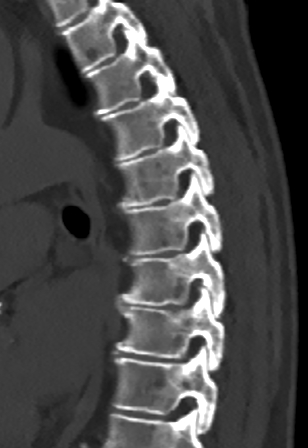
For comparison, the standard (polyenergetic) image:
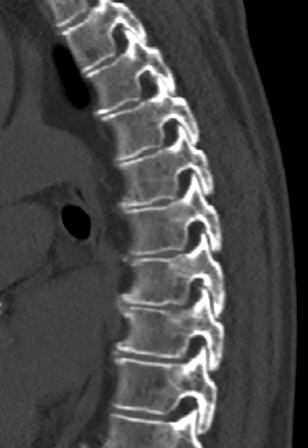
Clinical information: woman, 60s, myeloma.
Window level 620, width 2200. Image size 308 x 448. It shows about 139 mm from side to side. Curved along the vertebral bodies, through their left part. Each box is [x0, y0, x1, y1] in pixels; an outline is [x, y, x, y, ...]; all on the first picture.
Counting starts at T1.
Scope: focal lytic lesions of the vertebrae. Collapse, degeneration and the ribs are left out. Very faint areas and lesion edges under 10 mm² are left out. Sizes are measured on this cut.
Top picture: sagittal CT reformat of the spine, monoenergetic 40 keV image; unenhanced low-dose dual-energy scan.
Levels shown: T1 to T10.
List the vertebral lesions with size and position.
Osteolytic lesion, 6 x 5 mm, at [87, 48, 97, 60].
Osteolytic lesion, 7 x 3 mm, at [174, 283, 183, 297].
Osteolytic lesion, 7 x 4 mm, at [172, 334, 185, 346].
Osteolytic lesion, 11 x 7 mm, at [146, 369, 163, 389].